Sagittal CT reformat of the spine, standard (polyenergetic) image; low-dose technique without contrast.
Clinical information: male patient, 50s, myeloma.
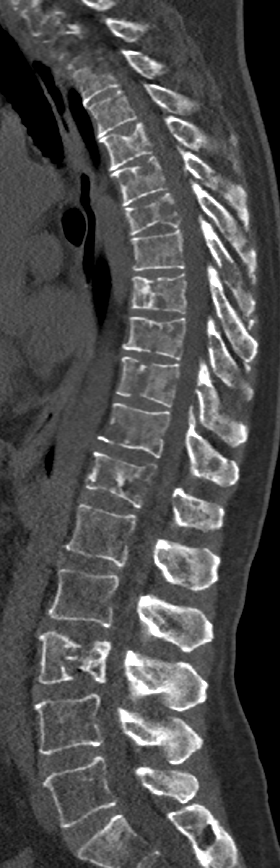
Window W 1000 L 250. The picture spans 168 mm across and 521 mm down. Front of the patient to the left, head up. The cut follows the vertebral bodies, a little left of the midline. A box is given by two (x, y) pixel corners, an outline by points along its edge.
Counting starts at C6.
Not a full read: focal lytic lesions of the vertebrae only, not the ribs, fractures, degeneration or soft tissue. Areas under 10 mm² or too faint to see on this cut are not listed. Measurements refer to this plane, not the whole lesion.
Vertebrae in view: C6 to L5.
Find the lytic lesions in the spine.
[{"label": "focal lytic lesion", "size": "partly visible", "location": "outline (42, 0) (51, 0) (62, 10) (43, 15) (40, 25) (46, 24) (49, 18) (54, 18) (54, 23) (59, 24) (61, 17) (70, 13) (80, 17) (94, 31) (88, 34) (99, 39) (93, 49) (101, 54) (98, 60) (113, 71) (100, 77) (104, 82) (112, 80) (113, 83) (100, 89) (101, 84) (90, 66) (75, 69) (73, 64) (78, 61) (77, 57) (66, 64) (69, 76) (65, 78) (41, 55) (43, 52) (34, 47) (36, 38) (43, 33) (30, 29) (28, 9) (38, 12) (37, 7)"},
{"label": "focal lytic lesion", "size": "6 by 3 mm", "location": "seen as 2 separate areas, of which the first was measured, (124, 152)-(132, 157) and (135, 137)-(141, 143)"},
{"label": "focal lytic lesion", "size": "9 by 6 mm", "location": "seen as 2 separate areas, of which the first was measured, (140, 164)-(154, 174) and (119, 173)-(128, 183)"},
{"label": "focal lytic lesion", "size": "12 by 9 mm", "location": "(138, 207)-(152, 225)"},
{"label": "focal lytic lesion", "size": "15 by 11 mm", "location": "(159, 202)-(178, 222)"},
{"label": "focal lytic lesion", "size": "7 by 5 mm", "location": "(160, 257)-(170, 265)"},
{"label": "focal lytic lesion", "size": "9 by 6 mm", "location": "seen as 2 separate areas, of which the first was measured, (155, 296)-(165, 308) and (136, 293)-(142, 305)"},
{"label": "focal lytic lesion", "size": "7 by 4 mm", "location": "(167, 281)-(175, 289)"},
{"label": "focal lytic lesion", "size": "12 by 9 mm", "location": "seen as 2 separate areas, of which the first was measured, (163, 323)-(181, 337) and (151, 346)-(156, 351)"},
{"label": "focal lytic lesion", "size": "19 by 9 mm", "location": "outline (147, 368) (149, 370) (147, 376) (148, 380) (144, 389) (138, 395) (133, 395) (129, 392) (130, 383) (135, 382) (138, 379) (138, 374) (144, 373)"},
{"label": "focal lytic lesion", "size": "11 by 5 mm", "location": "(162, 379)-(176, 391)"},
{"label": "focal lytic lesion", "size": "14 by 11 mm", "location": "seen as 2 separate areas, of which the first was measured, (104, 423)-(126, 442) and (132, 440)-(139, 444)"},
{"label": "focal lytic lesion", "size": "4 by 3 mm", "location": "(153, 446)-(158, 452)"},
{"label": "focal lytic lesion", "size": "20 by 14 mm", "location": "(93, 461)-(116, 487)"},
{"label": "focal lytic lesion", "size": "23 by 14 mm", "location": "outline (146, 467) (152, 468) (144, 479) (144, 481) (147, 482) (147, 487) (144, 487) (142, 489) (145, 494) (129, 495) (130, 491) (123, 490) (122, 486) (126, 481) (132, 482) (135, 479) (139, 479) (142, 471)"},
{"label": "focal lytic lesion", "size": "5 by 4 mm", "location": "(116, 533)-(122, 540)"},
{"label": "focal lytic lesion", "size": "9 by 5 mm", "location": "(165, 615)-(175, 627)"},
{"label": "focal lytic lesion", "size": "21 by 11 mm", "location": "seen as 2 separate areas, of which the first was measured, (63, 660)-(92, 679) and (77, 648)-(90, 656)"},
{"label": "focal lytic lesion", "size": "5 by 3 mm", "location": "(93, 667)-(98, 673)"}]